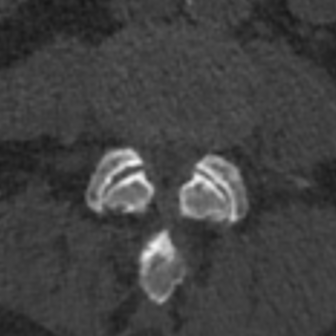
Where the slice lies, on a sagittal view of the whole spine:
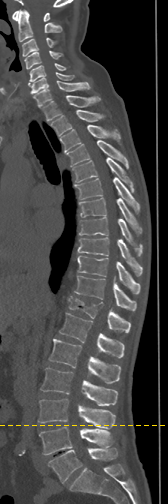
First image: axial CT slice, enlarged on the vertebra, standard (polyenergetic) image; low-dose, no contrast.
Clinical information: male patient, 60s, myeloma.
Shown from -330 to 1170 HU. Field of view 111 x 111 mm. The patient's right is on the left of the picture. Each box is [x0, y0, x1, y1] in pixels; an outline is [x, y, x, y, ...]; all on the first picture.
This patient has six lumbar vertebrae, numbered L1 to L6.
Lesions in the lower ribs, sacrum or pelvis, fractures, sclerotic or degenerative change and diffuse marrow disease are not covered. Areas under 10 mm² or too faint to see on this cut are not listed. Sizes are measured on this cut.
The slice cuts parts of L4 and L5.
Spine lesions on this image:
No lytic lesion was outlined on this cut.